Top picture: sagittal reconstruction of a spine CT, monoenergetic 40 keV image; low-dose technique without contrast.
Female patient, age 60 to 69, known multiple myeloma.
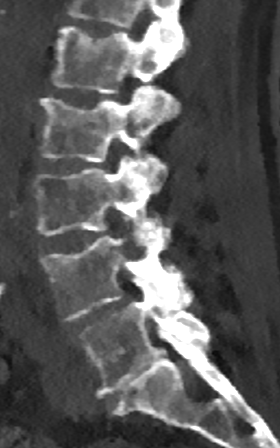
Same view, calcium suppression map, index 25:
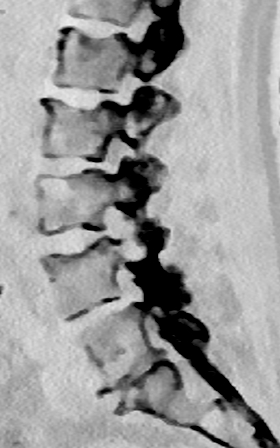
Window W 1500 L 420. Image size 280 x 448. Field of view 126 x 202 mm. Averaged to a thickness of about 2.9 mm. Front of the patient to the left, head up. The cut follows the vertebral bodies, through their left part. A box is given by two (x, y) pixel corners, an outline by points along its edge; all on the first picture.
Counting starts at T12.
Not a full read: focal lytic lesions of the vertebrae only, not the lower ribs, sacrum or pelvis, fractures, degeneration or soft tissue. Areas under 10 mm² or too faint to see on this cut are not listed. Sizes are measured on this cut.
Vertebrae in view: T12 to L5.
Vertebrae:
T12: (69, 0)-(183, 52); L1: (51, 22)-(183, 93); L2: (40, 87)-(178, 161); L3: (34, 156)-(165, 234); L4: (41, 220)-(191, 320); L5: (81, 280)-(209, 391)
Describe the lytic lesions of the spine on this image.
| Label | Size on this cut | Position |
|---|---|---|
| focal lytic lesion | partly visible | (81, 0)-(97, 15) |
| focal lytic lesion | 10 x 7 mm | (51, 132)-(65, 153) |
| focal lytic lesion | 28 x 23 mm | outline (45, 178) (64, 180) (69, 190) (78, 190) (80, 184) (93, 190) (96, 199) (94, 212) (89, 216) (78, 213) (76, 221) (69, 224) (63, 221) (58, 227) (50, 229) (47, 226) (48, 221) (65, 221) (71, 213) (63, 212) (60, 208) (51, 205) (45, 206) (43, 201) (45, 189) (39, 184) |
| focal lytic lesion | 17 x 12 mm | (79, 252)-(111, 277) |
| focal lytic lesion | 6 x 3 mm | (119, 336)-(126, 346) |